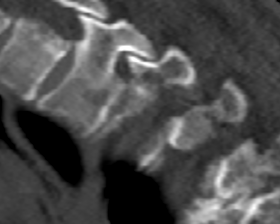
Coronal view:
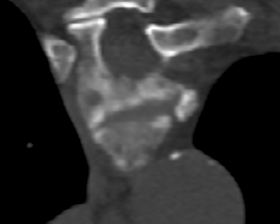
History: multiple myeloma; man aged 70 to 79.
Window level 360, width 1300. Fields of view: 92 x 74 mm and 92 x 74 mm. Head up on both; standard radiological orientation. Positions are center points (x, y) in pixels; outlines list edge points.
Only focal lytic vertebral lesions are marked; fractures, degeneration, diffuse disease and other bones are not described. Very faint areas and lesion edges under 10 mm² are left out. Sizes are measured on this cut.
Spine CT, one level in sagittal and coronal reformats, standard (polyenergetic) image; non-contrast, dual-layer spectral CT.
The pictures show the thoracic spine.
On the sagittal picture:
Osteolytic lesion, 8 mm, at center (101, 98).
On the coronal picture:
Osteolytic lesion, 6 mm, at center (93, 99).
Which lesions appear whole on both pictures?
Sagittal center (101, 98) matches coronal center (93, 99).